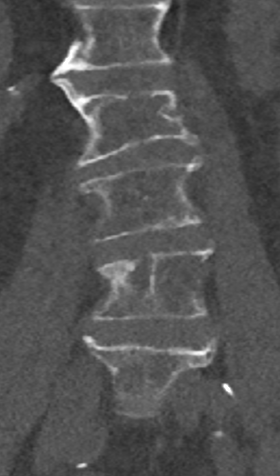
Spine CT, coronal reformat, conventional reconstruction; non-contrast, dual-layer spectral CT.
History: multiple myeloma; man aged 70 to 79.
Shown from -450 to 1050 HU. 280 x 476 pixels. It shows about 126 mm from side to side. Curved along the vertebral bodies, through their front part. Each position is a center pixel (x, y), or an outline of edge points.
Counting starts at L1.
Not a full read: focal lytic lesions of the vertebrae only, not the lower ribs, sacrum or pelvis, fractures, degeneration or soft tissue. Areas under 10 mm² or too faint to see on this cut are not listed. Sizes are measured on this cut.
The image shows L1 to L5.
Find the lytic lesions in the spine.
- Lytic lesion, 38 mm, outline (129, 96) (146, 99) (163, 97) (164, 102) (156, 114) (164, 119) (168, 127) (177, 128) (172, 132) (154, 132) (142, 138) (127, 138) (119, 147) (100, 152) (96, 145) (102, 139) (102, 108) (116, 100) (127, 100).
- Lytic lesion, 36 mm, outline (164, 175) (169, 179) (169, 196) (164, 210) (159, 208) (157, 210) (160, 213) (151, 222) (142, 223) (132, 230) (112, 233) (116, 214) (109, 196) (113, 192) (125, 192) (133, 196) (142, 196) (142, 199) (147, 201) (151, 198) (143, 193) (144, 190) (154, 188) (152, 179).
- Lytic lesion, 17 mm, at center (139, 277).
- Lytic lesion, 28 mm, outline (178, 256) (198, 256) (201, 266) (195, 274) (195, 289) (189, 291) (186, 300) (179, 305) (179, 309) (172, 312) (167, 308) (167, 302) (157, 285) (157, 270) (161, 262).
- Lytic lesion, 13 mm, at center (129, 376).
- Lytic lesion, 8 mm, at center (157, 372).